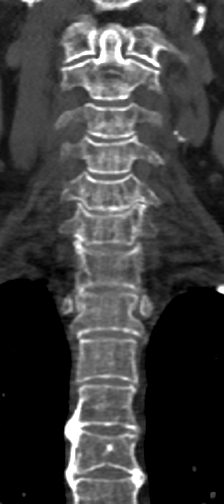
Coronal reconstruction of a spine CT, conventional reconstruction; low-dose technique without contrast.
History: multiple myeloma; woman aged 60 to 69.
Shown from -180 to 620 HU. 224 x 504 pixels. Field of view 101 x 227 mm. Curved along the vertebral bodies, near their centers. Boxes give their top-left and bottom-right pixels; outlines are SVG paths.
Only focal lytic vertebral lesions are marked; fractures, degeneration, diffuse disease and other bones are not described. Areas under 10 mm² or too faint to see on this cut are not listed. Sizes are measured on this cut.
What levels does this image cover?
Levels shown: C1 to T5.
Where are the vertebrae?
C1: x1=62 y1=23 x2=171 y2=65
C2: x1=60 y1=30 x2=160 y2=99
C3: x1=56 y1=103 x2=162 y2=137
C4: x1=62 y1=136 x2=162 y2=173
C5: x1=60 y1=173 x2=160 y2=210
C6: x1=71 y1=203 x2=154 y2=244
C7: x1=73 y1=240 x2=141 y2=288
T1: x1=71 y1=287 x2=141 y2=334
T2: x1=77 y1=339 x2=137 y2=381
T3: x1=67 y1=385 x2=137 y2=428
T4: x1=67 y1=430 x2=141 y2=476
T5: x1=67 y1=476 x2=143 y2=503
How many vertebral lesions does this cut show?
Nine lytic lesions.
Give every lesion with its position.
- Lytic lesion, 1.0 x 0.5 cm, at x1=100 y1=66 x2=122 y2=77.
- Lytic lesion, 0.7 x 0.4 cm, at x1=126 y1=108 x2=137 y2=118.
- Lytic lesion, 0.8 x 0.3 cm, at x1=84 y1=221 x2=93 y2=238.
- Lytic lesion, 0.8 x 0.4 cm, at x1=122 y1=221 x2=131 y2=238.
- Lytic lesion, 0.4 x 0.3 cm, at x1=79 y1=272 x2=87 y2=279.
- Lytic lesion, 0.6 x 0.4 cm, at x1=126 y1=267 x2=135 y2=279.
- Lytic lesion, 1.1 x 0.6 cm, at x1=81 y1=398 x2=95 y2=419; mean about 80 HU.
- Lytic lesion, 1.1 x 0.9 cm, seen as 2 separate areas, of which the first was measured, outline M119 444L124 445L125 453L131 460L130 466H124L118 462L107 460V457L117 450Z and x1=94 y1=445 x2=102 y2=460; mean about 90 HU.
- Lytic lesion, 0.8 x 0.4 cm, at x1=78 y1=481 x2=94 y2=489.